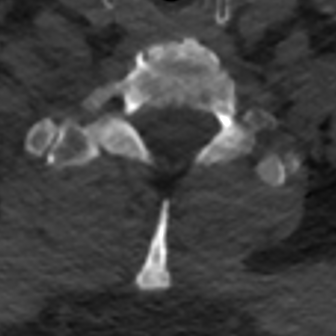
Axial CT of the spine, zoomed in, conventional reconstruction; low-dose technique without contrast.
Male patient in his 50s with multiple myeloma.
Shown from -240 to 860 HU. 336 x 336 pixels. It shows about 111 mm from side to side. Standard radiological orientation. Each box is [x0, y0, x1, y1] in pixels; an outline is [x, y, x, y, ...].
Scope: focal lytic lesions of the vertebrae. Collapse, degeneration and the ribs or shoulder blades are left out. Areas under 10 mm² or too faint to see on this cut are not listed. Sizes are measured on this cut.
Region: cervical and thoracic spine.
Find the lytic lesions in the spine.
No lytic lesion is recorded on this cut.